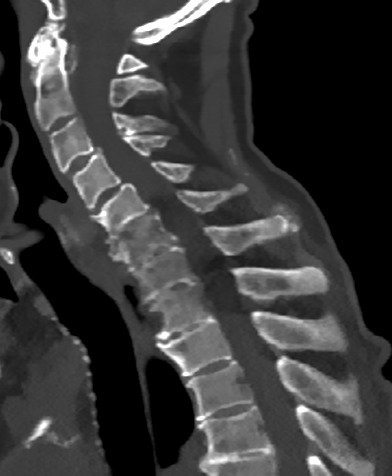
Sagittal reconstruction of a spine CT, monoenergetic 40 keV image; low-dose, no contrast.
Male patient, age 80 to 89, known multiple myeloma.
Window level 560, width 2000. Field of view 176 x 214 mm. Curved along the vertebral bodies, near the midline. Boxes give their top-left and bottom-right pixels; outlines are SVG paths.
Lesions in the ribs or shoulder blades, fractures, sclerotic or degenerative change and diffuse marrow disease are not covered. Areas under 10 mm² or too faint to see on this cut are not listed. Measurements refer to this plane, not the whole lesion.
The image shows C1 to T5.
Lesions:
| Finding | Size | Location |
|---|---|---|
| osteolytic lesion | 5 x 3 mm | x1=176 y1=343 x2=187 y2=350 |